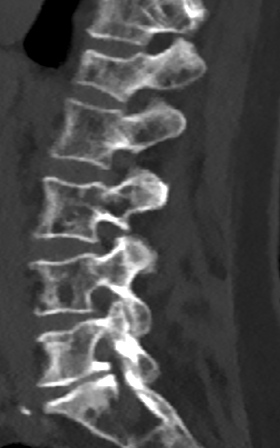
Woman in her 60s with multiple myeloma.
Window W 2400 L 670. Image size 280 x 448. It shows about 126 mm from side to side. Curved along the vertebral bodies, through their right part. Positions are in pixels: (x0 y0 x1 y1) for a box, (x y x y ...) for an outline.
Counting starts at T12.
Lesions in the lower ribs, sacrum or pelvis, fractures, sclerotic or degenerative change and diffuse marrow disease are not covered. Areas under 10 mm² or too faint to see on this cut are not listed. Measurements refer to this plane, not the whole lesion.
Sagittal CT reformat of the spine, 40 keV virtual monoenergetic image; low-dose technique without contrast.
Vertebrae in view: T12 to L5.
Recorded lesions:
9 x 5 mm osteolytic lesion, at (119 1 130 19). Osteolytic lesion, 8 x 6 mm, seen as 3 separate areas, of which the first was measured, (119 67 133 79), (84 66 96 80) and (104 62 116 77). 20 x 16 mm osteolytic lesion, at (73 110 109 150). 28 x 19 mm osteolytic lesion, seen as 2 separate areas, of which the first was measured, outline (65 187 74 187 79 197 84 197 88 190 96 189 98 192 96 199 100 203 85 205 85 207 91 211 86 219 86 224 83 224 76 218 64 220 61 223 65 229 61 233 54 233 54 223 62 214 63 209 67 205 66 203 75 202 75 198 68 196 66 190 59 191) and (106 201 128 215). 21 x 17 mm osteolytic lesion, outline (77 261 79 263 79 270 87 274 92 282 89 287 85 289 86 284 84 282 81 284 78 283 84 277 80 272 71 277 69 282 72 287 72 299 70 305 67 306 61 302 56 295 56 282 67 278 69 274 65 270 56 269 52 271 51 269 52 267 61 268 64 265). Osteolytic lesion, 6 x 4 mm, at (72 338 81 349).
Summary: six osteolytic lesions. The largest measures 28 x 19 mm.